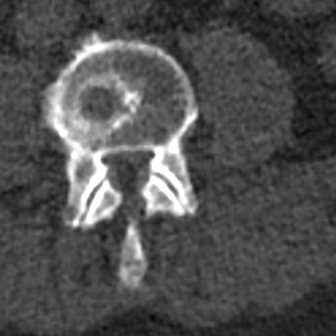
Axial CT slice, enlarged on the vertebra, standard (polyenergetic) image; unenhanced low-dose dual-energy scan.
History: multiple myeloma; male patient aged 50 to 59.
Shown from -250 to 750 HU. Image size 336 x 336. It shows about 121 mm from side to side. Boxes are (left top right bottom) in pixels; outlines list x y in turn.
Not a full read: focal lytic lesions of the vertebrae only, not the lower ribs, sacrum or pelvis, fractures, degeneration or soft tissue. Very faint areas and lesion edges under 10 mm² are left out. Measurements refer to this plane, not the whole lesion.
Region: lumbar spine.
The vertebra's cross-section is at (44 34 197 226).
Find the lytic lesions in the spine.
No focal lytic lesion is marked on this image.